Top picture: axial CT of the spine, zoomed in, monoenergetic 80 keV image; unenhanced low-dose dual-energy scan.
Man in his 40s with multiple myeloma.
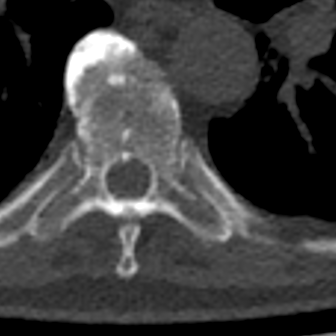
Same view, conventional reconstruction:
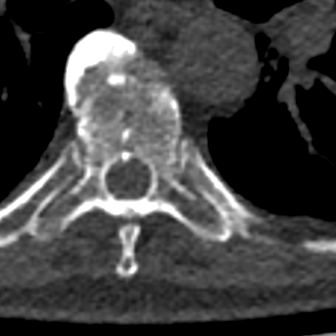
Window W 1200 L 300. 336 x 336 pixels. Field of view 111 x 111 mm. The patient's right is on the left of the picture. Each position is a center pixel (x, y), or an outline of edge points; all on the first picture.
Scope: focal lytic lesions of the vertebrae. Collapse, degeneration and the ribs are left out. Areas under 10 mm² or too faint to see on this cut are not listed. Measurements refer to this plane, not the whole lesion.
Region: thoracic spine.
Levels in the slice: T6 and T7.
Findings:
No lytic lesion was outlined on this cut.